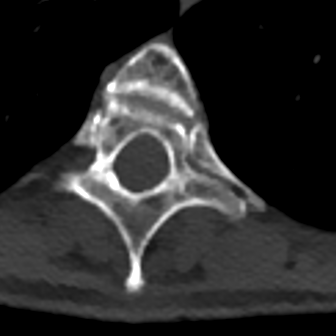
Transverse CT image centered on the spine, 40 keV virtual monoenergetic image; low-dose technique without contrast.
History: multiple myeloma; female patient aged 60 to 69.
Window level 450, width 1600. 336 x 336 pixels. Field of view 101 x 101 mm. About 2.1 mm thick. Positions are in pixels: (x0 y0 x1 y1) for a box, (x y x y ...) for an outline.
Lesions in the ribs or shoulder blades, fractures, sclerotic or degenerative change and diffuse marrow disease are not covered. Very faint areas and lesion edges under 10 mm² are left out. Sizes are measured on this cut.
Thoracic spine.
Recorded lesions:
Focal osteolytic lesion, 5 x 3 mm, at (152 55 167 65).
In all, one focal osteolytic lesion on this image.